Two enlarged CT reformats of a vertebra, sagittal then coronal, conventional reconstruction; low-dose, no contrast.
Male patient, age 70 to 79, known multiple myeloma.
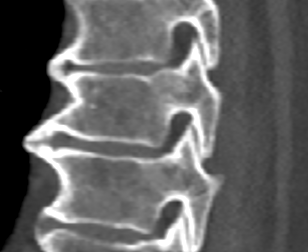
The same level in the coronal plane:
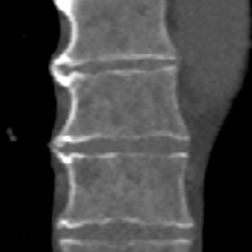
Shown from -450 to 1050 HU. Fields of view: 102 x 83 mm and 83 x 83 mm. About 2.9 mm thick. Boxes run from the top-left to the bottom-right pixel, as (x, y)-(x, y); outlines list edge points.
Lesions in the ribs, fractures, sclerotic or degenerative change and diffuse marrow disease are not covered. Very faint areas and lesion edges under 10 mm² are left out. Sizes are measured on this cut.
The pictures show the thoracic spine.
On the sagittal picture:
| Label | Size on this cut | Position |
|---|---|---|
| focal osteolytic lesion | 13 by 8 mm | outline (110, 88) (114, 89) (114, 93) (105, 101) (111, 107) (128, 111) (128, 118) (124, 124) (116, 124) (113, 115) (97, 106) (97, 99) |
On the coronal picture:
| Finding | Size | Location |
|---|---|---|
| focal osteolytic lesion | 5 by 4 mm | (78, 97)-(91, 109) |
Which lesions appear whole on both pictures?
Sagittal (97, 88)-(128, 124) matches coronal (78, 97)-(91, 109); AP 10 mm, transverse 4 mm, craniocaudal 12 mm.